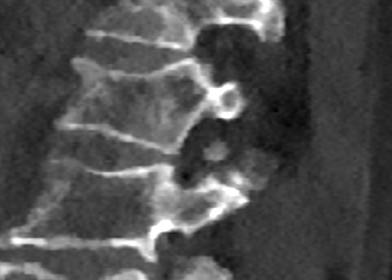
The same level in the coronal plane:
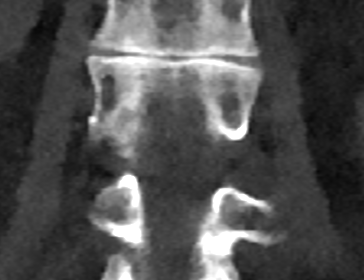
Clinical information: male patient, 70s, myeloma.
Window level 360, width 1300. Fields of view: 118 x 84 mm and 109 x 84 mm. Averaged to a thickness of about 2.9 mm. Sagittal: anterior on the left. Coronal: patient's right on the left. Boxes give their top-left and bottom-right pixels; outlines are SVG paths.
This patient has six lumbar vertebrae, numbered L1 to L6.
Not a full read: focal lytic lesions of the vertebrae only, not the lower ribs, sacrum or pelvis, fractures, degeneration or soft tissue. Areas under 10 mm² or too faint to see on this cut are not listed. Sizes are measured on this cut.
Two enlarged CT reformats of a vertebra, sagittal then coronal, 40 keV virtual monoenergetic image; unenhanced low-dose dual-energy scan.
The pictures show the lumbar spine.
The pictures are centered on L2. Also in view: L1, L3 and L4.
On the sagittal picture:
Focal osteolytic lesion, 0.5 x 0.3 cm, at x1=131 y1=80 x2=145 y2=93.
Focal osteolytic lesion, 1.0 x 0.7 cm, outline M183 77H187L193 83L190 94L202 96L198 103L185 109L178 103L185 89L174 87V84Z.
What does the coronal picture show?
Focal osteolytic lesion, 1.0 x 0.4 cm, at x1=102 y1=75 x2=114 y2=107.
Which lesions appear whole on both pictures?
Sagittal x1=174 y1=77 x2=202 y2=109 matches coronal x1=102 y1=75 x2=114 y2=107; AP 8 mm, transverse 4 mm, craniocaudal 10 mm.